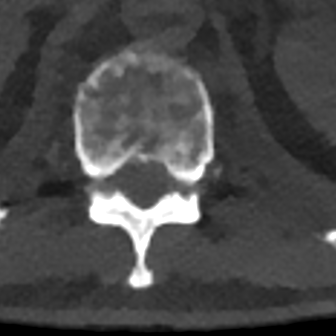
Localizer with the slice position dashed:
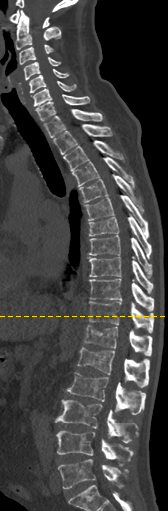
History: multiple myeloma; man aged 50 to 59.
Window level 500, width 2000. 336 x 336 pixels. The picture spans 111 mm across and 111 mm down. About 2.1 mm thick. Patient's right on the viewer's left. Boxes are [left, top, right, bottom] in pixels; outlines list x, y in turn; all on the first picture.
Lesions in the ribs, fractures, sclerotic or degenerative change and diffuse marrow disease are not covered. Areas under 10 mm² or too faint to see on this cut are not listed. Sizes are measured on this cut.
Top picture: axial CT of the spine, zoomed in, virtual monoenergetic reconstruction at 40 keV; low-dose technique without contrast.
Level: T11.
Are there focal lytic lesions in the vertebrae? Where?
| Finding | Size | Location |
|---|---|---|
| focal osteolytic lesion | 26 x 13 mm | seen as 6 separate areas, of which the first was measured, outline [126, 68, 142, 68, 149, 74, 160, 74, 161, 90, 159, 92, 149, 85, 145, 87, 134, 85, 125, 93, 120, 93, 107, 102, 106, 106, 115, 114, 113, 119, 109, 119, 102, 113, 104, 98, 89, 96, 85, 92, 99, 91, 108, 77, 121, 77], [170, 95, 201, 119], [127, 126, 143, 142], [128, 98, 140, 116], [98, 129, 115, 139] and [145, 137, 158, 151] |